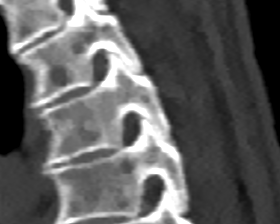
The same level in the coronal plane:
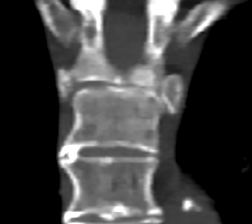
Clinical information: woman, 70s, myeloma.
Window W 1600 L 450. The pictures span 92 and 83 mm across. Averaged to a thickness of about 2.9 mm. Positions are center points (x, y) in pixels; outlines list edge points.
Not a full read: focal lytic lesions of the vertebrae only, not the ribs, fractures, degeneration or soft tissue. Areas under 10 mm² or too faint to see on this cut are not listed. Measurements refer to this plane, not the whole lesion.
Spine CT, one level in sagittal and coronal reformats, virtual monoenergetic reconstruction at 40 keV; non-contrast, dual-layer spectral CT.
Region: thoracic spine.
Centered on T4. Also in view: T2, T3, T5 and T6.
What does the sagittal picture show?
4 mm focal lytic lesion, at center (24, 31). Focal lytic lesion, 8 mm, at center (57, 75). Focal lytic lesion, 6 mm, at center (88, 134).
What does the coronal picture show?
5 mm focal lytic lesion, at center (89, 129). Focal lytic lesion, 6 mm, at center (118, 180).
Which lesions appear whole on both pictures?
The lesion at center (88, 134) (sagittal) is the one at center (89, 129) (coronal): 6 mm front to back, 5 mm side to side, 4 mm tall.